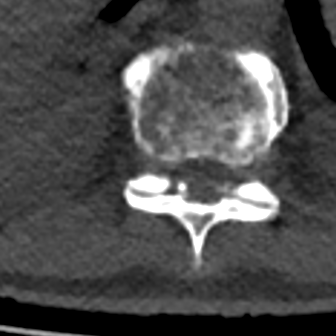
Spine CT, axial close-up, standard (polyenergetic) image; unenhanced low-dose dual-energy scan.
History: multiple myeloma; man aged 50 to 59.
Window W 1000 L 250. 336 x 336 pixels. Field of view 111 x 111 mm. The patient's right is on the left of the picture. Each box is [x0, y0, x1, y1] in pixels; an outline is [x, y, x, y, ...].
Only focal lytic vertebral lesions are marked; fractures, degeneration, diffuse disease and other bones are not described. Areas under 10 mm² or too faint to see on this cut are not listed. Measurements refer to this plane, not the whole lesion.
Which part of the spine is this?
The slice lies in the thoracic spine.
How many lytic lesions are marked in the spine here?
One focal osteolytic lesion.
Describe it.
- Focal osteolytic lesion, 34 by 17 mm, seen as 2 separate areas, of which the first was measured, outline [211, 51, 228, 68, 240, 69, 238, 81, 251, 88, 257, 107, 245, 111, 234, 102, 226, 102, 223, 108, 231, 118, 222, 119, 208, 102, 194, 99, 192, 89, 164, 69, 167, 65, 174, 67, 179, 57, 188, 57, 200, 65] and outline [162, 86, 168, 86, 169, 102, 154, 119, 154, 129, 157, 133, 157, 141, 155, 141, 147, 139, 141, 133, 141, 121, 155, 110, 155, 101, 149, 96, 150, 89]; about 60 HU inside.